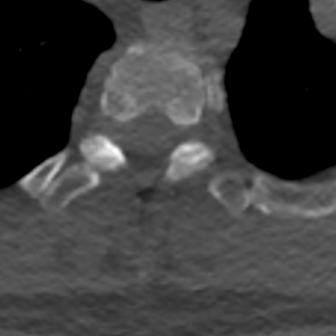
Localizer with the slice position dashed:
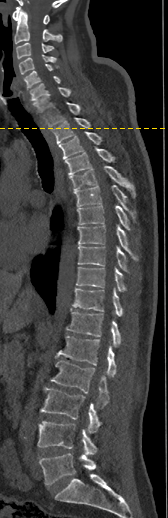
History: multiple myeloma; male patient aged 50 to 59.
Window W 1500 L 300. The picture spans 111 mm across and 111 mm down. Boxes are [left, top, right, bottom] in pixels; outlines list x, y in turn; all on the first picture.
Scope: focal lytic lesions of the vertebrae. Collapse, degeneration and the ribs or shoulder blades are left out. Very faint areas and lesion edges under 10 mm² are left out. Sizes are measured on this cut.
Top picture: axial CT slice, enlarged on the vertebra, standard (polyenergetic) image; non-contrast, dual-layer spectral CT.
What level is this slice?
Levels in the slice: T2 and T3.
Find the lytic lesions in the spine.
Focal lytic lesion, 8 x 6 mm, at [107, 92, 124, 113].